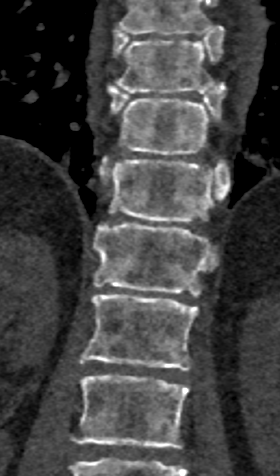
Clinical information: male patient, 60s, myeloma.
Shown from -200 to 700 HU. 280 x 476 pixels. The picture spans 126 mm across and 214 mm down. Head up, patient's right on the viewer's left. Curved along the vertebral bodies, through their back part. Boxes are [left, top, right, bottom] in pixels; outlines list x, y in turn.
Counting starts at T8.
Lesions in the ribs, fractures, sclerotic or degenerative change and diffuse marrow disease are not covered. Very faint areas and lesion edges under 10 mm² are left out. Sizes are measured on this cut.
Coronal CT reformat of the spine, standard (polyenergetic) image; low-dose, no contrast.
Vertebrae in view: T8 to L3.
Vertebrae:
T8: [120, 0, 210, 33]; T9: [117, 41, 212, 92]; T10: [119, 98, 207, 154]; T11: [109, 160, 212, 220]; T12: [93, 224, 210, 295]; L1: [80, 294, 197, 369]; L2: [70, 375, 188, 448]; L3: [70, 459, 186, 475]
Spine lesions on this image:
9 x 8 mm lytic lesion, at [104, 318, 121, 334]; attenuation near 20 HU. Lytic lesion, 9 x 7 mm, at [109, 341, 127, 357]; attenuation near 60 HU. Lytic lesion, 4 x 3 mm, at [74, 430, 83, 437]. 11 x 7 mm lytic lesion, at [87, 392, 103, 415]; attenuation near 60 HU. Lytic lesion, partly shown, at [125, 470, 144, 475].
Summary: five lytic lesions.